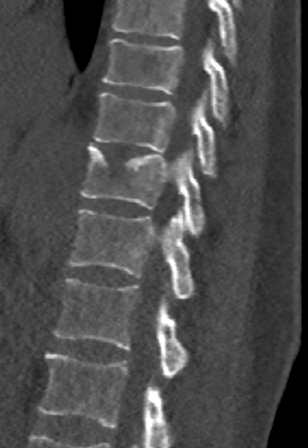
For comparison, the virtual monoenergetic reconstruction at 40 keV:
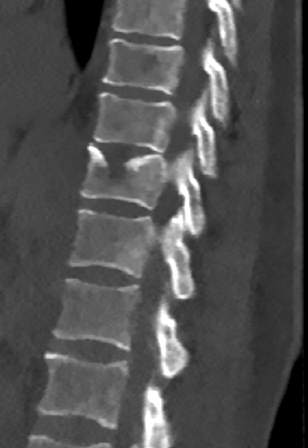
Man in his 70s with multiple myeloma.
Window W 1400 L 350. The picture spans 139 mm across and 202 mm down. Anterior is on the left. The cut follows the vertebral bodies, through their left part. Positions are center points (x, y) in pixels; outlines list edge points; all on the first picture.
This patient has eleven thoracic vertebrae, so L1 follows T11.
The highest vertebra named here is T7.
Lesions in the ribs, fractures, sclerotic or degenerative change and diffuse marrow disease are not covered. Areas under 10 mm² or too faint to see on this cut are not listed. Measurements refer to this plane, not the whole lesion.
First image: spine CT, sagittal reformat, standard (polyenergetic) image; low-dose technique without contrast.
Levels shown: T7 to L3.
Findings:
Lytic lesion, 9 by 5 mm, at center (150, 62).
Summary: one lytic lesion.